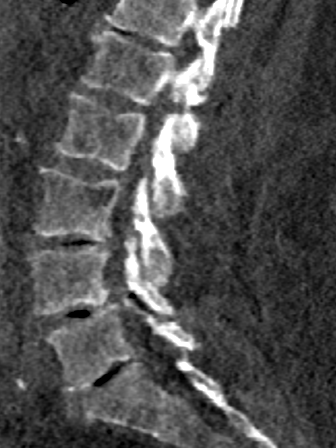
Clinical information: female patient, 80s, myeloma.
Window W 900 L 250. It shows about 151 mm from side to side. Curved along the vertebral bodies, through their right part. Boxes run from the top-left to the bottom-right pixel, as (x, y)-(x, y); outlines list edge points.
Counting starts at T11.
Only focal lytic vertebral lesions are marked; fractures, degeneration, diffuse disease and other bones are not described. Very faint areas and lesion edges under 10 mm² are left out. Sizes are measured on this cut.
Spine CT, sagittal reformat, conventional image; low-dose technique without contrast.
Vertebrae in view: T11 to L5.
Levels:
T11: (226, 0)-(243, 26); T12: (106, 0)-(226, 86); L1: (81, 30)-(206, 149); L2: (56, 94)-(183, 214); L3: (35, 169)-(171, 283); L4: (29, 237)-(173, 314); L5: (48, 305)-(197, 388)
Lesions:
6 x 5 mm focal lytic lesion, at (73, 138)-(84, 149). 13 x 8 mm focal lytic lesion, at (85, 188)-(113, 206).
Total: two focal lytic lesions. Largest: 13 x 8 mm.